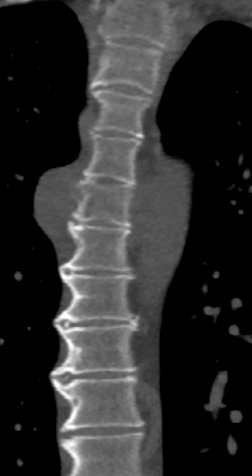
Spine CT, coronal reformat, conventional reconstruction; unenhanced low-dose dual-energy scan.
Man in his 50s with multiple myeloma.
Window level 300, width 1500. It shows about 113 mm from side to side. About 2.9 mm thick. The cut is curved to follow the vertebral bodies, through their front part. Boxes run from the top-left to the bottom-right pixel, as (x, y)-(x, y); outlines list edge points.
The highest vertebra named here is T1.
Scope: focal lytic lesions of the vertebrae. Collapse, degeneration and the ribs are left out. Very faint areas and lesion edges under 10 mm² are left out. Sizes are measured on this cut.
The image shows T1 to T10.
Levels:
T1: (99, 0)-(174, 47)
T2: (91, 42)-(161, 93)
T3: (93, 90)-(150, 136)
T4: (84, 135)-(140, 183)
T5: (72, 180)-(132, 225)
T6: (60, 223)-(129, 270)
T7: (56, 274)-(132, 320)
T8: (52, 325)-(135, 374)
T9: (52, 377)-(143, 430)
T10: (60, 433)-(142, 475)
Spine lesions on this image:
| Finding | Size | Location |
|---|---|---|
| osteolytic lesion | 1.7 x 1.1 cm | (135, 4)-(161, 37) |
| osteolytic lesion | 0.5 x 0.4 cm | (88, 198)-(96, 207) |